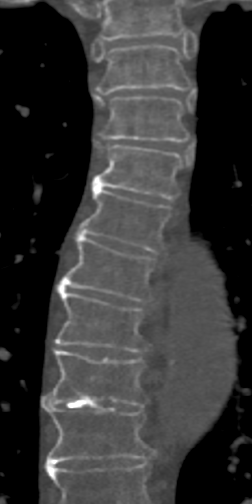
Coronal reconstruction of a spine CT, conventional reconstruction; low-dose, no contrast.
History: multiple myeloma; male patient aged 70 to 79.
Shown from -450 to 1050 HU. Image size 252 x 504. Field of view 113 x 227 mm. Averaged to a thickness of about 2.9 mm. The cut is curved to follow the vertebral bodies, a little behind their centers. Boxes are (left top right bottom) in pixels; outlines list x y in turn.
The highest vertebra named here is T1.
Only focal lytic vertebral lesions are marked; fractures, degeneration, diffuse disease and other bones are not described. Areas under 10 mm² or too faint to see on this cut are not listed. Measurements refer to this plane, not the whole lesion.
Levels shown: T1 to T10.
Levels:
T1: (99 0 185 41)
T2: (97 45 189 94)
T3: (101 96 189 142)
T4: (93 145 183 199)
T5: (80 186 171 252)
T6: (58 234 154 301)
T7: (55 289 146 351)
T8: (43 351 148 405)
T9: (45 404 152 464)
T10: (46 466 151 503)
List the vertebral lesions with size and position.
[{"label": "focal osteolytic lesion", "size": "partly visible", "location": "(155 0 174 6)"},
{"label": "focal osteolytic lesion", "size": "5 x 3 mm", "location": "(162 164 172 170)"},
{"label": "focal osteolytic lesion", "size": "partly visible", "location": "outline (78 475 91 475 99 482 102 481 104 484 107 484 106 486 95 490 85 489 76 492 75 495 82 497 86 503 69 503 67 496 71 493 71 485 75 483 75 478)", "density": "about 0 HU inside"}]